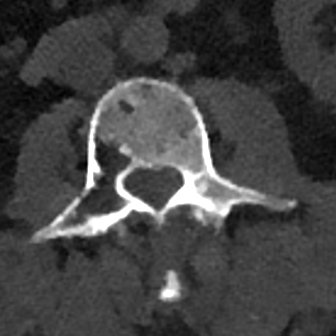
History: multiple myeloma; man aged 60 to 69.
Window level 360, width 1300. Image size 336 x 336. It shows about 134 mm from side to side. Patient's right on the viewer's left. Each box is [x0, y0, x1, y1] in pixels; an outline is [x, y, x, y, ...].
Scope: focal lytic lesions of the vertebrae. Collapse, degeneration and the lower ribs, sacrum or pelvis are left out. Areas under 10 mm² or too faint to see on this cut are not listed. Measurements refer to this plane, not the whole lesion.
Axial CT of the spine, zoomed in, virtual monoenergetic reconstruction at 40 keV; non-contrast, dual-layer spectral CT.
Lumbar spine.
The vertebra's cross-section is at [35, 77, 293, 240].
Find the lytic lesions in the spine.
38 x 18 mm lytic lesion, outline [96, 137, 108, 145, 112, 142, 119, 154, 130, 160, 114, 175, 114, 190, 120, 199, 119, 206, 108, 213, 86, 211, 80, 222, 66, 224, 71, 217, 76, 216, 76, 207, 91, 190, 97, 188, 96, 182, 104, 174, 95, 158, 98, 145]. Lytic lesion, 6 x 4 mm, at [120, 100, 133, 113].
Summary: two lytic lesions. The largest measures 38 x 18 mm.